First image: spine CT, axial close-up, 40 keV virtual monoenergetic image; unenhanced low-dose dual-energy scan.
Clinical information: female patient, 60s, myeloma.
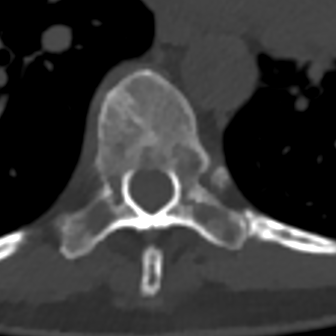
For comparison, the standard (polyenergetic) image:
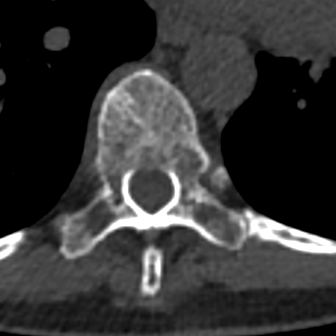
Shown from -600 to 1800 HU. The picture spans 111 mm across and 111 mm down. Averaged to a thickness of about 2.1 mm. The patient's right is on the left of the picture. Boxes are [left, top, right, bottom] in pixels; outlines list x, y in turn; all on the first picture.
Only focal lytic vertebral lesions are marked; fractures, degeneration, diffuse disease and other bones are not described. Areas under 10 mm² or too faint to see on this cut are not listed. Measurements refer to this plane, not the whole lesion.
Thoracic spine.
The vertebra's cross-section is at [60, 69, 245, 258].
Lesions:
| Label | Size on this cut | Position |
|---|---|---|
| osteolytic lesion | 8 x 6 mm | [178, 155, 201, 175] |